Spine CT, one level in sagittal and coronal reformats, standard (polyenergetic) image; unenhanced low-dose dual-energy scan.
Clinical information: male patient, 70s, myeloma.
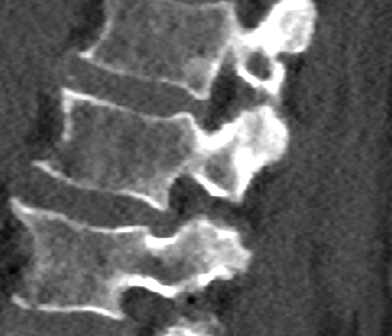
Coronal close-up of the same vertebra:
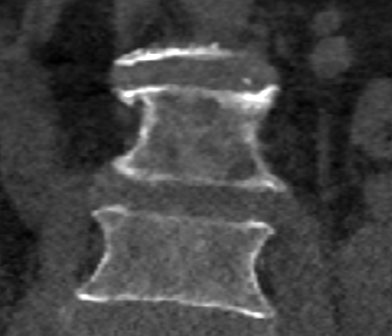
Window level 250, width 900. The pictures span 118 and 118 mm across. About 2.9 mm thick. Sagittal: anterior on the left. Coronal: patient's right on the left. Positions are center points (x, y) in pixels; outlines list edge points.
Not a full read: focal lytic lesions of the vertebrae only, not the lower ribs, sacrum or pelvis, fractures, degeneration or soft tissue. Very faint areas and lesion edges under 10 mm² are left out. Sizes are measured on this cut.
The pictures show the thoracic and lumbar spine.
Centered on L2. Neighbors in view: T12, L1, L3 and L4.
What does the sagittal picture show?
| Label | Size on this cut | Position |
|---|---|---|
| lytic lesion | 8 by 6 mm | seen as 2 separate areas, of which the first was measured, center (114, 48) and center (127, 9) |
| lytic lesion | 10 by 7 mm | center (70, 165) |
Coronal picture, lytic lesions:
| Label | Size on this cut | Position |
|---|---|---|
| lytic lesion | 10 by 7 mm | center (240, 167) |
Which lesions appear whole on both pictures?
The lesion at center (70, 165) (sagittal) is the one at center (240, 167) (coronal): 8 mm front to back, 9 mm side to side, 7 mm tall.